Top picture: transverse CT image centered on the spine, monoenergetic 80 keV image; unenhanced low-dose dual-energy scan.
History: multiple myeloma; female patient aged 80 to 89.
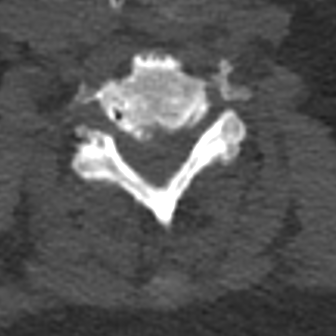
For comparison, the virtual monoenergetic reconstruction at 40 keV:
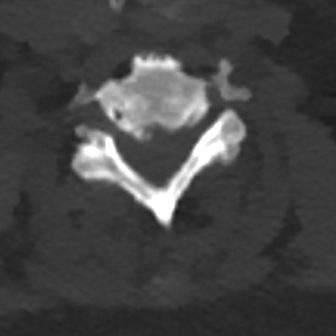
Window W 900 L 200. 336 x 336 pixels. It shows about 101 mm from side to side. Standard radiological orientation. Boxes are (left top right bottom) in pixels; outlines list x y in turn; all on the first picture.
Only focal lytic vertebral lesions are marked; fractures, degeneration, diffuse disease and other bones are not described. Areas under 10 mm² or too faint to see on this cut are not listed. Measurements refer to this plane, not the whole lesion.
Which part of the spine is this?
Region: cervical spine.
Levels in the slice: C5 and C6.
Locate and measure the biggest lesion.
No focal lytic lesion is marked on this image.